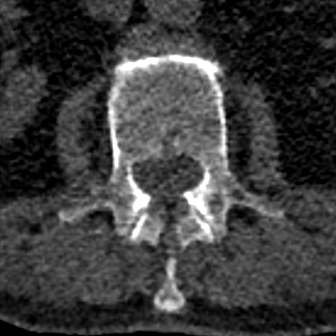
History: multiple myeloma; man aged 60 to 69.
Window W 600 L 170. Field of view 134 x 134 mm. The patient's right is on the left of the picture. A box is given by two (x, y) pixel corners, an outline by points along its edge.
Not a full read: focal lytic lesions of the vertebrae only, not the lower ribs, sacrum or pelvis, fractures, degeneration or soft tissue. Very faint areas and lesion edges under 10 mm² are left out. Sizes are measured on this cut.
Transverse CT image centered on the spine, conventional image; non-contrast, dual-layer spectral CT.
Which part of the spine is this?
Region: lumbar spine.
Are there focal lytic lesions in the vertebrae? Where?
- Focal osteolytic lesion, 13 mm, at (189, 114)-(219, 139); mean about 70 HU.